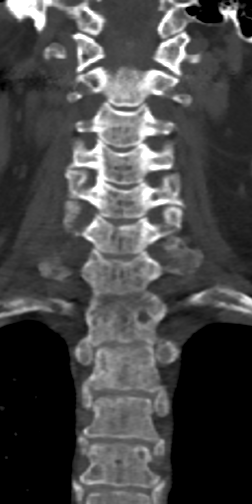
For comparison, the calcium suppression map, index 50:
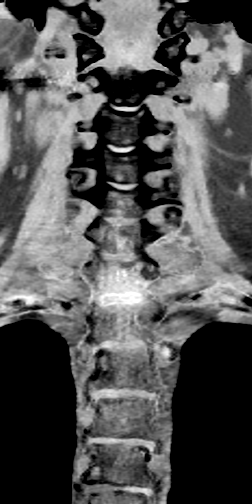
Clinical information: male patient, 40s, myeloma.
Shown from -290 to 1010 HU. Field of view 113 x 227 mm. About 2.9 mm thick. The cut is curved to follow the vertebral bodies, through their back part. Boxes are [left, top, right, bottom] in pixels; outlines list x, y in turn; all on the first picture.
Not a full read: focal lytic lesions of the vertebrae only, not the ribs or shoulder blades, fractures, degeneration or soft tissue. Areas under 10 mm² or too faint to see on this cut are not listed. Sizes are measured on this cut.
Top picture: spine CT, coronal reformat, conventional reconstruction; unenhanced low-dose dual-energy scan.
The image shows C1 to T5.
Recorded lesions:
Focal lytic lesion, 5 mm, at [139, 311, 148, 321]. 5 mm focal lytic lesion, at [91, 466, 100, 474].
In all, two focal lytic lesions on this image.